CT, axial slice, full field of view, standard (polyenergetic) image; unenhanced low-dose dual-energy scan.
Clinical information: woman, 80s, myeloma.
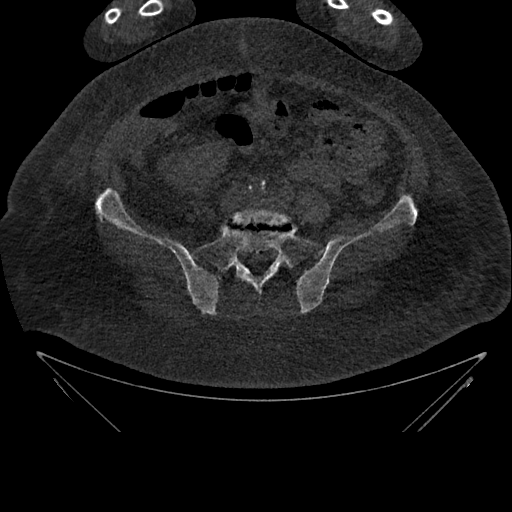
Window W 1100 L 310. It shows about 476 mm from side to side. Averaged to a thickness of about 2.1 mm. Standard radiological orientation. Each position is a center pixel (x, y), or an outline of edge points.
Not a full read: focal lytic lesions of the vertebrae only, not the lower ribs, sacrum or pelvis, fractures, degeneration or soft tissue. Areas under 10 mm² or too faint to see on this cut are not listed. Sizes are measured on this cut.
Lumbar spine.
This is L5.
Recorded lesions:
No lytic lesion is recorded on this cut.